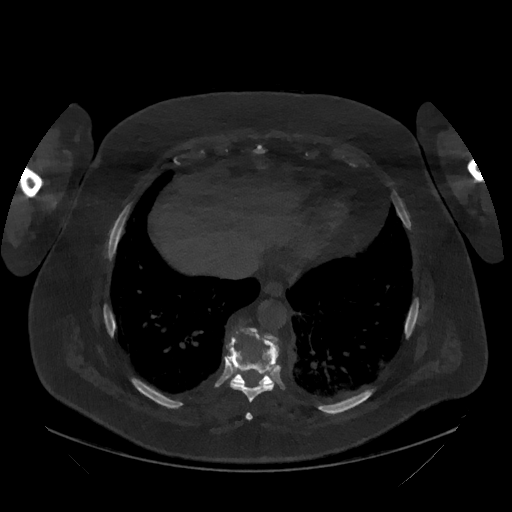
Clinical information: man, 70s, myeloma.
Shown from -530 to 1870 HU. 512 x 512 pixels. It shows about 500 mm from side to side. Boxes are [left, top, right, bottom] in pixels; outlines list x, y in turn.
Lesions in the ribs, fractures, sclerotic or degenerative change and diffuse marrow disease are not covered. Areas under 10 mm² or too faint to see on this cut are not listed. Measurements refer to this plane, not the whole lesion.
Transverse CT image of the body, virtual monoenergetic reconstruction at 40 keV; low-dose, no contrast.
Thoracic spine.
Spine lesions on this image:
Lytic lesion, 35 x 17 mm, outline [241, 333, 246, 335, 248, 334, 249, 336, 254, 337, 260, 345, 262, 342, 265, 345, 269, 346, 269, 348, 262, 348, 260, 350, 257, 346, 251, 346, 249, 343, 248, 345, 244, 346, 241, 350, 237, 350, 234, 347, 234, 345, 238, 342, 237, 337].
Total: one lytic lesion.